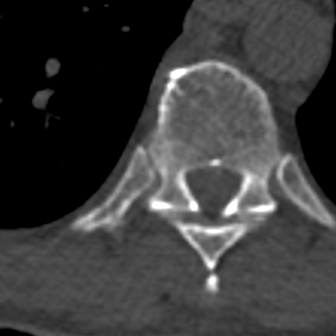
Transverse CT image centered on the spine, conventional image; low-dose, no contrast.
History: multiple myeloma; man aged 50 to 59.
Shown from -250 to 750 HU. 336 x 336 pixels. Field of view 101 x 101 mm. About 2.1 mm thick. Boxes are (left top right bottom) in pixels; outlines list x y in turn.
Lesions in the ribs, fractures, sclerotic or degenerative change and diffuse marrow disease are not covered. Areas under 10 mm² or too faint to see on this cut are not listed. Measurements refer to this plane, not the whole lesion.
The slice lies in the thoracic spine.
Levels in the slice: T9 and T10.
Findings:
Focal lytic lesion, 9 x 3 mm, at (180 81 206 95).
Total: one focal lytic lesion.